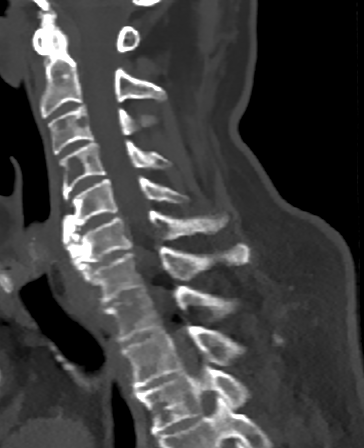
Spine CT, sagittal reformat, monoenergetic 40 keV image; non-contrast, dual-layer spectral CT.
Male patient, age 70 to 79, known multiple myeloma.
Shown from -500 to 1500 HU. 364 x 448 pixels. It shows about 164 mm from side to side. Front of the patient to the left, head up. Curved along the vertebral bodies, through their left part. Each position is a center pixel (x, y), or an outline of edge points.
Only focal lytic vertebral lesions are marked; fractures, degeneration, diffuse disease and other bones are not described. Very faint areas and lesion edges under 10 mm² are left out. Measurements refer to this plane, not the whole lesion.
Levels shown: C1 to T4.
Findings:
[{"label": "focal lytic lesion", "size": "0.4 x 0.3 cm", "location": "center (62, 123)"},
{"label": "focal lytic lesion", "size": "0.5 x 0.4 cm", "location": "center (83, 121)"},
{"label": "focal lytic lesion", "size": "1.2 x 0.8 cm", "location": "center (76, 170)"},
{"label": "focal lytic lesion", "size": "0.5 x 0.3 cm", "location": "center (161, 225)"},
{"label": "focal lytic lesion", "size": "1.2 x 0.6 cm", "location": "center (161, 409)"},
{"label": "focal lytic lesion", "size": "0.5 x 0.4 cm", "location": "center (189, 399)"},
{"label": "focal lytic lesion", "size": "partly visible", "location": "center (177, 442)"}]